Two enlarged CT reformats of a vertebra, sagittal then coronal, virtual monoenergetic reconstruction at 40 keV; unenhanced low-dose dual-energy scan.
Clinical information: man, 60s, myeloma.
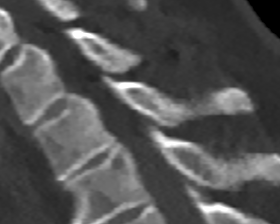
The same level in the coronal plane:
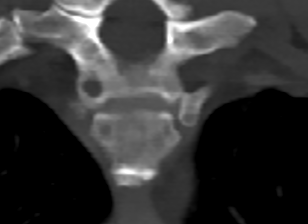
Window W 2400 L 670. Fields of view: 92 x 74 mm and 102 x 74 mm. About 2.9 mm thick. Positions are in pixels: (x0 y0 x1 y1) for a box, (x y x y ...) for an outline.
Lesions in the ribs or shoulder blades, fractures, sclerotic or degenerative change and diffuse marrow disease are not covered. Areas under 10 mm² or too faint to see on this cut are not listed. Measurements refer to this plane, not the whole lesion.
Region: cervical and thoracic spine.
Centered on T2. Neighbors in view: C7, T1, T3 and T4.
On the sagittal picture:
- 8 x 4 mm focal lytic lesion, at (45 135 63 152).
- 10 x 6 mm focal lytic lesion, outline (93 191 101 192 115 207 108 212 91 208 91 192).
- 4 x 3 mm focal lytic lesion, at (111 157 122 168).
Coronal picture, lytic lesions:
7 x 6 mm focal lytic lesion, at (83 77 101 97).
4 x 3 mm focal lytic lesion, at (99 125 110 135).
8 x 5 mm focal lytic lesion, at (151 125 169 146).
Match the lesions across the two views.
Sagittal (45 135 63 152) matches coronal (151 125 169 146); AP 6 mm, transverse 6 mm, craniocaudal 7 mm.